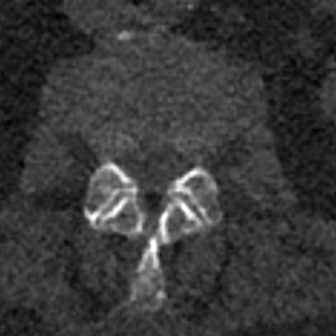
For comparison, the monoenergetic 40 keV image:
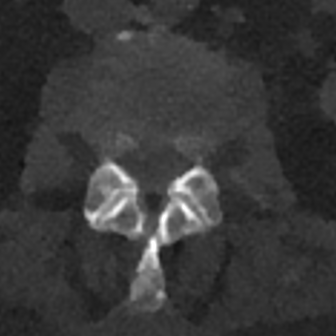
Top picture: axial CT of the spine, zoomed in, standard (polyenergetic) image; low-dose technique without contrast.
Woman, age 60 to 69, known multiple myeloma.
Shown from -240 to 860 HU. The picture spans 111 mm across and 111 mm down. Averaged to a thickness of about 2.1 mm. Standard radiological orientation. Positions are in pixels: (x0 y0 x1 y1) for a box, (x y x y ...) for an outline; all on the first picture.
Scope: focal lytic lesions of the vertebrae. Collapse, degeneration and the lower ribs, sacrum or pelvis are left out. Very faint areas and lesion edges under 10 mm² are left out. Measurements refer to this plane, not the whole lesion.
Lumbar spine.
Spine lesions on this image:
No lytic lesion is recorded on this cut.